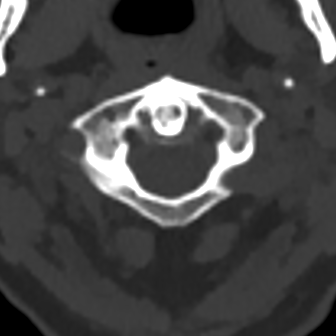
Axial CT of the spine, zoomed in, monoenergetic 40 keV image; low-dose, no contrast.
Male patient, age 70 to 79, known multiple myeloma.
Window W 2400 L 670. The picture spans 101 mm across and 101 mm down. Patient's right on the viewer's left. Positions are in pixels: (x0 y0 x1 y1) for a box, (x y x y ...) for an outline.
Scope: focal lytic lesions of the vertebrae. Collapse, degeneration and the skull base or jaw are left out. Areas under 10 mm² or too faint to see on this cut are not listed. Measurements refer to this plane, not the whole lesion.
The slice cuts parts of C1 and C2.
Recorded lesions:
No focal lytic lesion is marked on this image.